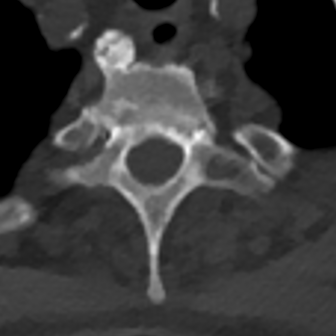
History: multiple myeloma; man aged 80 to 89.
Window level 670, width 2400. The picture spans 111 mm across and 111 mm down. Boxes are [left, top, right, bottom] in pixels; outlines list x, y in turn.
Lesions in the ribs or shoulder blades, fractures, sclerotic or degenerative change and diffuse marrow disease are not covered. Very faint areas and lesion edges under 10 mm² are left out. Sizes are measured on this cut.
Axial CT slice, enlarged on the vertebra, 40 keV virtual monoenergetic image; unenhanced low-dose dual-energy scan.
Thoracic spine.
Findings:
No lytic lesion was outlined on this cut.